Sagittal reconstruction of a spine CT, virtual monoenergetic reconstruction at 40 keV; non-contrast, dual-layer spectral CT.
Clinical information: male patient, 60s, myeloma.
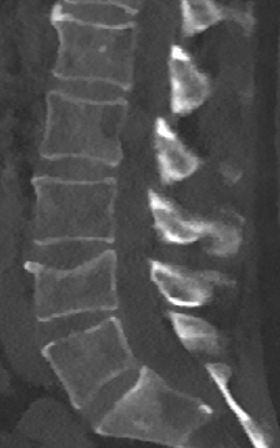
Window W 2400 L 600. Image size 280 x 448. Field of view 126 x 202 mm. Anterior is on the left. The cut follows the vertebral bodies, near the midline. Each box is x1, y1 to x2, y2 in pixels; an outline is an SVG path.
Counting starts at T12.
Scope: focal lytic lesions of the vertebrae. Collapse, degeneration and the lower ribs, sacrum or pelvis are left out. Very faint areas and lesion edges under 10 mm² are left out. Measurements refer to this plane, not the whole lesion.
Vertebrae in view: T12 to L5.
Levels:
T12: x1=63 y1=0 x2=252 y2=34
L1: x1=52 y1=6 x2=208 y2=113
L2: x1=41 y1=91 x2=195 y2=182
L3: x1=33 y1=176 x2=239 y2=252
L4: x1=25 y1=251 x2=206 y2=320
L5: x1=41 y1=314 x2=212 y2=408
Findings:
18 mm focal osteolytic lesion, at x1=78 y1=269 x2=109 y2=299.
15 mm focal osteolytic lesion, at x1=98 y1=338 x2=124 y2=368.